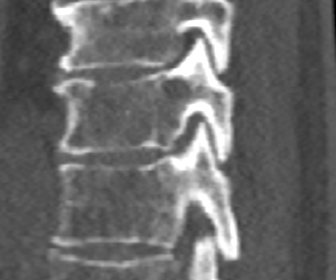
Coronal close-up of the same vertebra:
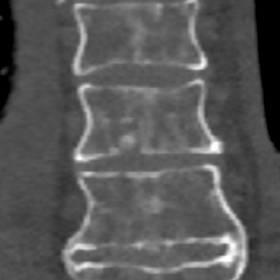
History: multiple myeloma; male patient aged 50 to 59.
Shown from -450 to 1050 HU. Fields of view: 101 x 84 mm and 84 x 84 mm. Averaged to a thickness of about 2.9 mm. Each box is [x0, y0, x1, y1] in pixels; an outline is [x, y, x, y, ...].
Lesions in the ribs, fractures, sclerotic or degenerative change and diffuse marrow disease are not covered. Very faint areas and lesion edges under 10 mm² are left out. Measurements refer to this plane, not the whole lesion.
Spine CT, one level in sagittal and coronal reformats, conventional reconstruction; low-dose, no contrast.
Thoracic spine.
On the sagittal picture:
Focal lytic lesion, 10 by 6 mm, seen as 2 separate areas, of which the first was measured, [131, 33, 164, 55] and [104, 6, 131, 27].
Focal lytic lesion, 21 by 11 mm, seen as 3 separate areas, of which the first was measured, outline [98, 87, 124, 97, 122, 108, 116, 113, 115, 125, 103, 137, 98, 138, 88, 133, 80, 145, 75, 145, 69, 138, 76, 129, 91, 127, 85, 100], [155, 79, 188, 123] and [123, 126, 150, 145].
Focal lytic lesion, 32 by 19 mm, outline [129, 170, 138, 171, 146, 182, 157, 179, 160, 190, 170, 195, 135, 204, 153, 207, 146, 233, 141, 233, 141, 225, 136, 223, 128, 234, 109, 226, 108, 235, 75, 237, 72, 234, 75, 211, 85, 210, 96, 216, 110, 210, 110, 202, 101, 193, 103, 191, 90, 187, 102, 189, 110, 184, 113, 175].
Focal lytic lesion, partly visible, at [66, 265, 90, 279].
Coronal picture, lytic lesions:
- Focal lytic lesion, 21 by 15 mm, seen as 2 separate areas, of which the first was measured, [81, 10, 133, 65] and [144, 8, 187, 56].
- Focal lytic lesion, 22 by 14 mm, seen as 2 separate areas, of which the first was measured, outline [195, 86, 198, 87, 200, 95, 197, 105, 191, 112, 191, 126, 197, 131, 199, 141, 194, 145, 189, 144, 188, 125, 182, 128, 179, 125, 181, 116, 173, 111, 165, 117, 174, 140, 161, 137, 154, 145, 154, 108, 164, 98, 180, 99, 189, 88] and outline [103, 90, 110, 90, 121, 101, 124, 113, 118, 118, 118, 122, 122, 125, 137, 126, 119, 135, 117, 140, 104, 150, 99, 150, 90, 145, 90, 137, 97, 130, 110, 129, 112, 121, 102, 109, 91, 106, 87, 97].
- Focal lytic lesion, 30 by 20 mm, seen as 2 separate areas, of which the first was measured, outline [198, 172, 209, 172, 211, 185, 205, 199, 213, 213, 227, 219, 233, 225, 232, 229, 207, 237, 188, 235, 183, 227, 177, 227, 178, 233, 172, 237, 138, 232, 136, 220, 152, 219, 152, 214, 176, 205, 165, 198, 167, 186, 178, 183, 178, 176, 197, 182, 201, 179] and outline [88, 178, 127, 178, 136, 188, 131, 204, 141, 209, 142, 214, 113, 215, 114, 230, 108, 242, 100, 240, 100, 234, 106, 229, 103, 217, 114, 208, 103, 206, 97, 200, 93, 192, 94, 186, 101, 183, 90, 181].
- Focal lytic lesion, partly visible, at [97, 268, 150, 279].